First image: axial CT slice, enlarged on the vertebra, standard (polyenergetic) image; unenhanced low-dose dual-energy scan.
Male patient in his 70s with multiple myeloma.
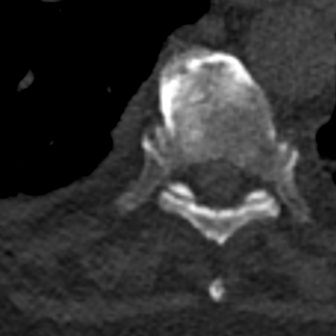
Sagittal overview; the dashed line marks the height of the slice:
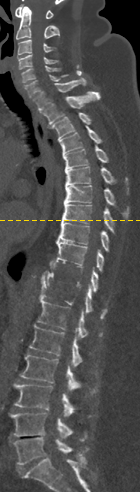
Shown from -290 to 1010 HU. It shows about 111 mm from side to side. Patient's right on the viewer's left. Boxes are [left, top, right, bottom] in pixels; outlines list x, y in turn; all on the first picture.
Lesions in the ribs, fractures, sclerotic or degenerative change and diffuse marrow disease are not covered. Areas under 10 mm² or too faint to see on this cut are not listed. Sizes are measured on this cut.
Levels in the slice: T7 and T8.
T7 lies at [159, 49, 285, 242].
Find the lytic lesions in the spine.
No focal lytic lesion is marked on this image.